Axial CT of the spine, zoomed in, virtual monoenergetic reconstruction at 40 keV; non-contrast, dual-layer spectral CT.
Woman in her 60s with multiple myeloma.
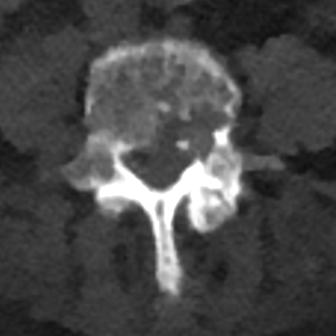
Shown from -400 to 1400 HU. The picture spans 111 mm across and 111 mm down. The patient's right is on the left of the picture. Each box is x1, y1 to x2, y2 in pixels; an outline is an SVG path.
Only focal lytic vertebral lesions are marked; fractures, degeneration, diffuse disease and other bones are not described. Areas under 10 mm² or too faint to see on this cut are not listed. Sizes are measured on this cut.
Lumbar spine.
The vertebra's cross-section is at x1=58 y1=40 x2=279 y2=291.
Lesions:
24 x 18 mm focal lytic lesion, in 2 parts (size of the first), outline M204 103H207L213 111L222 112L226 116L225 122L212 132L211 151L205 157L200 156L195 138L181 137L171 143L159 142L157 127L162 123L159 113L173 114L180 120H189L190 111L199 110Z and x1=154 y1=79 x2=178 y2=99.
Total: one focal lytic lesion.